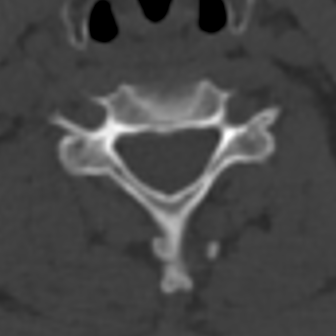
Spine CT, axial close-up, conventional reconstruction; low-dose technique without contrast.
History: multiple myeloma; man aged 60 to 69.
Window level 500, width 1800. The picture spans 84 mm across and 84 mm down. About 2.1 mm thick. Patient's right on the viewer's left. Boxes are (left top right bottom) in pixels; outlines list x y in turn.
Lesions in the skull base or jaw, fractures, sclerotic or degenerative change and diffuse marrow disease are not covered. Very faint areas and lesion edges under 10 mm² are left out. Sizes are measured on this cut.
Cervical spine.
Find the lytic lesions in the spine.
No lytic lesion was outlined on this cut.